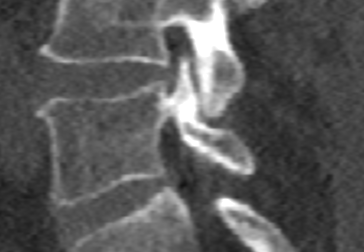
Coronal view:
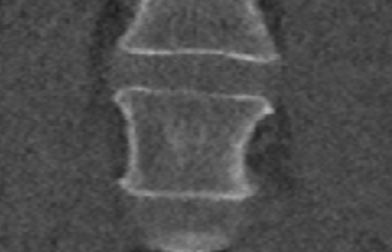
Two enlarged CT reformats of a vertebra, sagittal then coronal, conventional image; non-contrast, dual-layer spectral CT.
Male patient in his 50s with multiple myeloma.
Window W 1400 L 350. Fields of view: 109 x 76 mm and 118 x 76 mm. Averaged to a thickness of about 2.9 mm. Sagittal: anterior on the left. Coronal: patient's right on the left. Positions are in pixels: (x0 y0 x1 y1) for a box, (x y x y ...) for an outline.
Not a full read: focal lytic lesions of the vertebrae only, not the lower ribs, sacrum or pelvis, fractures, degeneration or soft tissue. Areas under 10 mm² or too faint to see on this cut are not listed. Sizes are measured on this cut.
Region: lumbar spine.
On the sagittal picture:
[{"label": "lytic lesion", "size": "1.9 x 0.6 cm", "location": "(60 135 81 197)"}]
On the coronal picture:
[{"label": "lytic lesion", "size": "2.0 x 1.0 cm", "location": "(138 124 172 189)"}]
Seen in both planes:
The lesion at (60 135 81 197) (sagittal) is the one at (138 124 172 189) (coronal): 6 mm front to back, 10 mm side to side, 20 mm tall.